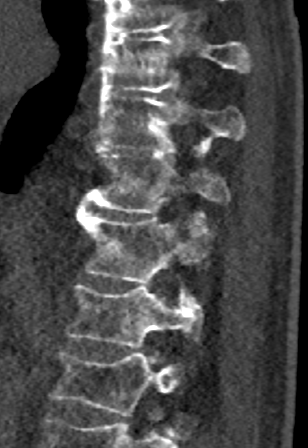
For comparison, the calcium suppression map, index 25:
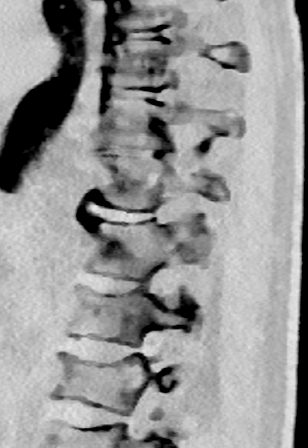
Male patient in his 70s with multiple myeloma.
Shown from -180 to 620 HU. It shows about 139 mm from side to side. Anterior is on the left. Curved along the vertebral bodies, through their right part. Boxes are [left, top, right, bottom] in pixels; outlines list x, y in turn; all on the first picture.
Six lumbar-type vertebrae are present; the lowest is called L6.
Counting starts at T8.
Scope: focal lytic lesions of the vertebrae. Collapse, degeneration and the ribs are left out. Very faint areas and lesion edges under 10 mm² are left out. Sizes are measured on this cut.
Top picture: sagittal reconstruction of a spine CT, standard (polyenergetic) image; non-contrast, dual-layer spectral CT.
Vertebrae in view: T8 to L3.
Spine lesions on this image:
0.5 x 0.5 cm focal osteolytic lesion, at [122, 101, 132, 111]. Focal osteolytic lesion, 0.6 x 0.3 cm, at [149, 173, 156, 184]. 0.6 x 0.4 cm focal osteolytic lesion, at [79, 322, 90, 330]. 1.0 x 0.5 cm focal osteolytic lesion, at [95, 368, 110, 386]. Focal osteolytic lesion, 0.9 x 0.6 cm, at [129, 366, 143, 386].
Total: five focal osteolytic lesions.